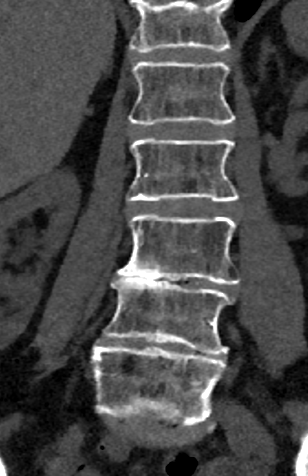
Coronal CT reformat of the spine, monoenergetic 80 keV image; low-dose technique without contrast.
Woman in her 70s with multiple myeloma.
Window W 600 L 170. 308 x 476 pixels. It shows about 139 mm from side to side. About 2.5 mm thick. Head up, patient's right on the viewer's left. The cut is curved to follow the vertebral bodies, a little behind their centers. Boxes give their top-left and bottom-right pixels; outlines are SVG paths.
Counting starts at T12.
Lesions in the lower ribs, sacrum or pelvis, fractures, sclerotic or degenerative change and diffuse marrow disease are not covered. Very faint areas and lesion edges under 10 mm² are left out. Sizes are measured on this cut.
The image shows T12 to L5.
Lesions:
Focal lytic lesion, 5 x 3 mm, at x1=133 y1=110 x2=140 y2=119. 5 x 3 mm focal lytic lesion, at x1=142 y1=158 x2=148 y2=169. Focal lytic lesion, 6 x 4 mm, at x1=186 y1=180 x2=196 y2=189. 5 x 3 mm focal lytic lesion, at x1=195 y1=153 x2=203 y2=162. 6 x 4 mm focal lytic lesion, at x1=228 y1=266 x2=236 y2=278. Focal lytic lesion, 8 x 6 mm, at x1=138 y1=292 x2=150 y2=308. 7 x 5 mm focal lytic lesion, at x1=122 y1=357 x2=132 y2=371. 8 x 4 mm focal lytic lesion, at x1=182 y1=373 x2=190 y2=391.
In all, eight focal lytic lesions on this image.